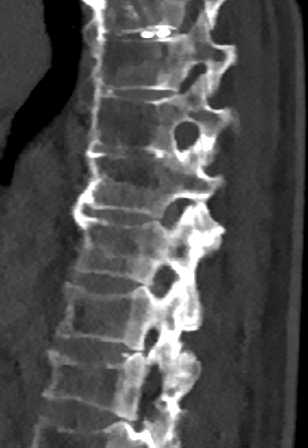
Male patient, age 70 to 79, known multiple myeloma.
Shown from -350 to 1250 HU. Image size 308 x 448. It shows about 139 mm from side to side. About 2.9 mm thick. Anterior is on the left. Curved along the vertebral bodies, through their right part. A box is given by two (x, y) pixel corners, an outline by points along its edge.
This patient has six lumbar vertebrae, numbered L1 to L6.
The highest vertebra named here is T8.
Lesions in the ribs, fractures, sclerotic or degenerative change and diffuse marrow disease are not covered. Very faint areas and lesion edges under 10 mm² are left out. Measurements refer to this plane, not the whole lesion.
Sagittal reconstruction of a spine CT, 40 keV virtual monoenergetic image; low-dose technique without contrast.
The image shows T8 to L3.
Findings:
[{"label": "focal osteolytic lesion", "size": "7 x 5 mm", "location": "(116, 10)-(126, 24)"},
{"label": "focal osteolytic lesion", "size": "28 x 20 mm", "location": "seen as 3 separate areas, of which the first was measured, outline (104, 99) (112, 99) (117, 111) (121, 102) (132, 102) (134, 107) (141, 106) (143, 114) (150, 115) (150, 120) (145, 122) (150, 134) (147, 143) (129, 145) (119, 138) (112, 143) (101, 141) (102, 132) (97, 127) (99, 120) (96, 115) (103, 107) (101, 102), outline (107, 43) (127, 44) (138, 51) (139, 56) (143, 58) (143, 60) (137, 64) (130, 62) (122, 64) (117, 68) (115, 75) (111, 76) (107, 73) (107, 66) (103, 64) (105, 45) and (159, 44)-(167, 60)"},
{"label": "focal osteolytic lesion", "size": "30 x 16 mm", "location": "outline (128, 150) (145, 151) (139, 159) (142, 164) (148, 167) (150, 176) (158, 178) (158, 186) (151, 184) (138, 186) (128, 181) (115, 181) (108, 176) (105, 170) (99, 171) (96, 164) (101, 159) (115, 160) (121, 158) (127, 160) (128, 158) (124, 154)"},
{"label": "focal osteolytic lesion", "size": "6 x 4 mm", "location": "(171, 249)-(182, 257)"},
{"label": "focal osteolytic lesion", "size": "15 x 7 mm", "location": "(73, 301)-(91, 333)"},
{"label": "focal osteolytic lesion", "size": "12 x 8 mm", "location": "(99, 368)-(115, 389)"}]